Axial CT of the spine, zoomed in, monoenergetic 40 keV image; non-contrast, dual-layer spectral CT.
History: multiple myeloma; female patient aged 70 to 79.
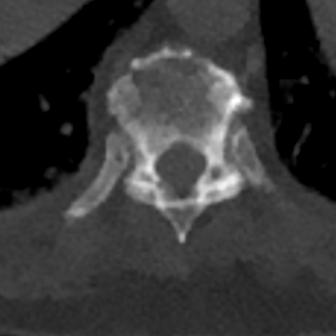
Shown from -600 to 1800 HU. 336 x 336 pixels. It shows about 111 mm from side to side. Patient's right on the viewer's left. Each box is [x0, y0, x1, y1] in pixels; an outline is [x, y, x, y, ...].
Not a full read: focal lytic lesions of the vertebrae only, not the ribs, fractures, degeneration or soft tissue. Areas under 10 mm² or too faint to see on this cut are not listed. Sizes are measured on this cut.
Thoracic spine.
The slice cuts parts of T9 and T10.
T10 lies at [109, 48, 246, 189].
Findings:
| Label | Size on this cut | Position |
|---|---|---|
| lytic lesion | 10 x 6 mm | [132, 70, 161, 87] |
| lytic lesion | 10 x 6 mm | [168, 58, 196, 75] |